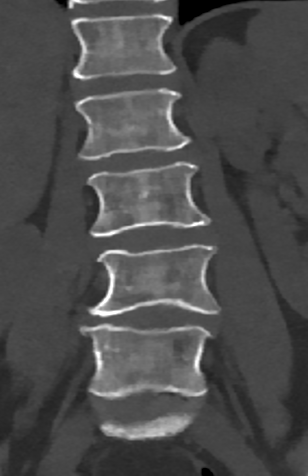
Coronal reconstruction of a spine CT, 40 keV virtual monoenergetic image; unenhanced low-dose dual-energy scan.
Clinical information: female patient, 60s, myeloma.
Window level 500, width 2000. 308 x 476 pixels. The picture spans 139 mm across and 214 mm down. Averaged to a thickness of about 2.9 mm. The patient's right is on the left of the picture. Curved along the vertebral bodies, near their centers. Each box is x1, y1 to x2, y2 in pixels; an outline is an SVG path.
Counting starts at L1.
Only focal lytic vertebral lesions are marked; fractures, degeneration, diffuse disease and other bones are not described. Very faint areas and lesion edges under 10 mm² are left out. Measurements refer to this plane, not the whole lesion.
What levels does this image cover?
Levels shown: L1 to L5.
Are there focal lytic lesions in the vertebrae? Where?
- Focal lytic lesion, 13 x 8 mm, at x1=78 y1=23 x2=99 y2=48.
- Focal lytic lesion, 11 x 7 mm, at x1=162 y1=194 x2=181 y2=218.
- Focal lytic lesion, 9 x 4 mm, at x1=132 y1=293 x2=150 y2=302.
- Focal lytic lesion, 7 x 5 mm, at x1=167 y1=270 x2=178 y2=282.
- Focal lytic lesion, 12 x 8 mm, at x1=173 y1=338 x2=190 y2=362.